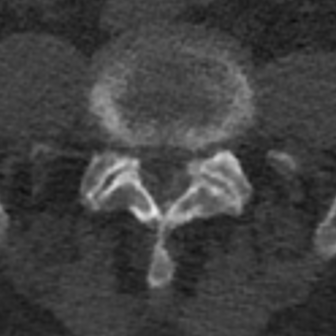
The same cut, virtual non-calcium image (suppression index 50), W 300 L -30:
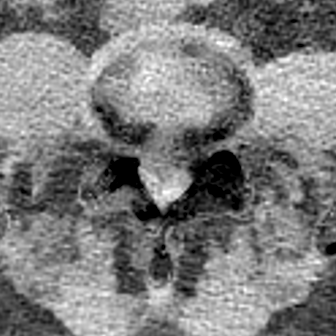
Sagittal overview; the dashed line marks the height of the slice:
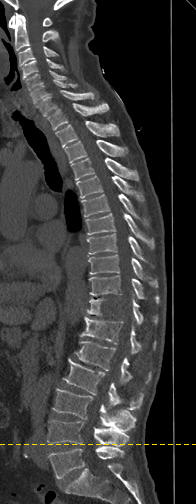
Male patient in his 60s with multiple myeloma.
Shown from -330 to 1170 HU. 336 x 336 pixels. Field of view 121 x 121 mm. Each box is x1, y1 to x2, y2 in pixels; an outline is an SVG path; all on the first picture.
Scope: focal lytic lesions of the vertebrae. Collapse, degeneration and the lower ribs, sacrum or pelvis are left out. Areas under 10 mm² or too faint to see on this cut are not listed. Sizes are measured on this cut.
Top picture: spine CT, axial close-up, conventional reconstruction; non-contrast, dual-layer spectral CT.
The slice cuts parts of L4 and L5.
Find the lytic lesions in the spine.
No focal lytic lesion is marked on this image.